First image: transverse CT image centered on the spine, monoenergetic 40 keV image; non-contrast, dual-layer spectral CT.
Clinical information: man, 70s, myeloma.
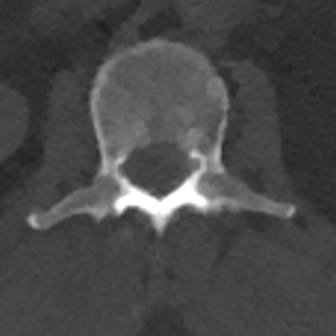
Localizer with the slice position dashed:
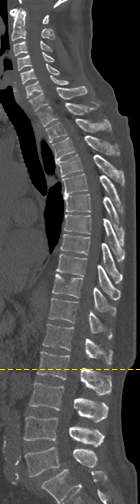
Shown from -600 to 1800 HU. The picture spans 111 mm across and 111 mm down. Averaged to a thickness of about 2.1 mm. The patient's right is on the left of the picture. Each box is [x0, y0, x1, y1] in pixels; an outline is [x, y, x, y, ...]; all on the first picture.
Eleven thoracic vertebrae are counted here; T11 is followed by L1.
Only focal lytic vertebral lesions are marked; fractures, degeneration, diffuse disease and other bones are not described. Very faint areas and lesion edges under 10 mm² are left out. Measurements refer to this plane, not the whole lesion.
The slice passes through L2.
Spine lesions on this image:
No focal lytic lesion is marked on this image.